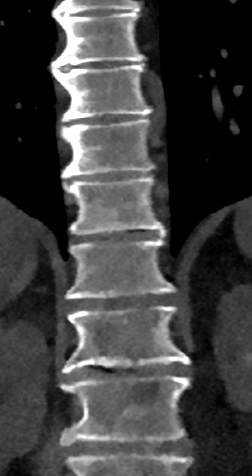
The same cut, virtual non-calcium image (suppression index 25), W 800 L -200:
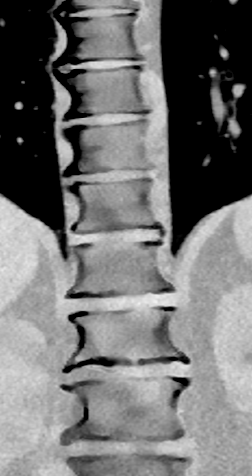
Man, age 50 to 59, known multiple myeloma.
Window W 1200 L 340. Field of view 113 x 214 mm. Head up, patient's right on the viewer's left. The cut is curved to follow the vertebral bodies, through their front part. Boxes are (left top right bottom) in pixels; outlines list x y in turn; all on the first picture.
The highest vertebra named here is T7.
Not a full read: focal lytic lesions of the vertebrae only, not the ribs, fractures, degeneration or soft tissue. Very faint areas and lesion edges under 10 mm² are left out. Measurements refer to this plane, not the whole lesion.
Top picture: coronal reconstruction of a spine CT, virtual monoenergetic reconstruction at 40 keV; unenhanced low-dose dual-energy scan.
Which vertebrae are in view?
Levels shown: T7 to L3.
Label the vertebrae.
T7: (56 0 137 12); T8: (52 13 142 65); T9: (54 66 150 119); T10: (62 121 152 176); T11: (69 178 163 234); T12: (67 241 174 297); L1: (62 307 189 372); L2: (60 377 189 444); L3: (68 455 191 475)
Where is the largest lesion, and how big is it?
No lytic lesion was outlined on this cut.